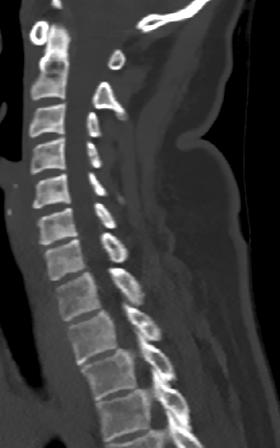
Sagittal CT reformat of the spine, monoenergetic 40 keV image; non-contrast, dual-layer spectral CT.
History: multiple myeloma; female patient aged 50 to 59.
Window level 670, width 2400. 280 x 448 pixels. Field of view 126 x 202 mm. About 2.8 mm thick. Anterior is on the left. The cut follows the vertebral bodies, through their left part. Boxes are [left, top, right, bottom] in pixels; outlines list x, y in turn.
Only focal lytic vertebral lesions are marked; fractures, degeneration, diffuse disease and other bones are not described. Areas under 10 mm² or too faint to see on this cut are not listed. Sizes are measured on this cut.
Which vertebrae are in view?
Vertebrae in view: C1 to T5.
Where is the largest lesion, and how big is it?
Focal lytic lesion, 5 x 4 mm, at [49, 62, 59, 70].